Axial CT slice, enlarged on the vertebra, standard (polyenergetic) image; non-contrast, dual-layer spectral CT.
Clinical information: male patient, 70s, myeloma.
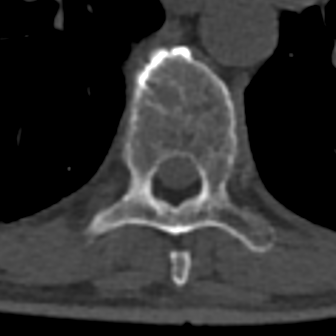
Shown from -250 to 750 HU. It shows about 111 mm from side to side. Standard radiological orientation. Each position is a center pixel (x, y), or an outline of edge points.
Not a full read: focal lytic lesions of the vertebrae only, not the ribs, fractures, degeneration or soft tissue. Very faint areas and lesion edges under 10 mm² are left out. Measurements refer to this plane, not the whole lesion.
Thoracic spine.
Recorded lesions:
1.0 x 0.6 cm osteolytic lesion, at center (164, 94); attenuation near 50 HU. Osteolytic lesion, 0.5 x 0.3 cm, at center (216, 172).
In all, two osteolytic lesions on this image. The largest measures 1.0 x 0.6 cm.